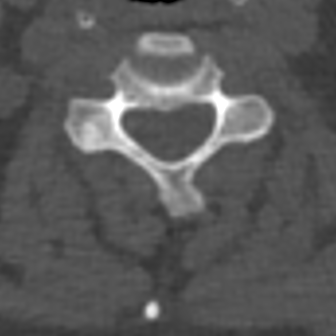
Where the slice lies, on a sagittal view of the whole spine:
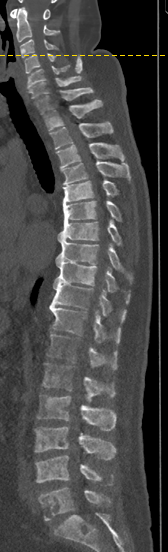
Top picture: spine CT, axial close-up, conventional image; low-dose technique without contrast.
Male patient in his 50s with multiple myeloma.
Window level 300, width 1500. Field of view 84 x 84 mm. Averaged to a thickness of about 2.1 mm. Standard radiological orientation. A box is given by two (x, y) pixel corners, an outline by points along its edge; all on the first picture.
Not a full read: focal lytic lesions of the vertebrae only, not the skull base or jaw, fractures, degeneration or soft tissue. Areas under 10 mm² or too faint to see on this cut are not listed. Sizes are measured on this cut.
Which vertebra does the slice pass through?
The slice cuts parts of C3 and C4.
The vertebra's cross-section is at (64, 58)-(274, 215).
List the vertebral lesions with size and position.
No lytic lesion is recorded on this cut.